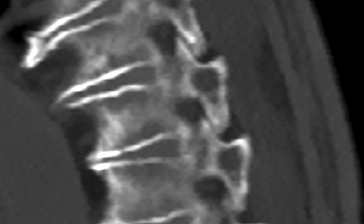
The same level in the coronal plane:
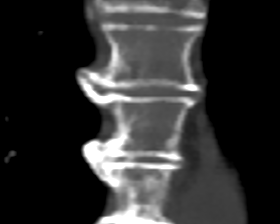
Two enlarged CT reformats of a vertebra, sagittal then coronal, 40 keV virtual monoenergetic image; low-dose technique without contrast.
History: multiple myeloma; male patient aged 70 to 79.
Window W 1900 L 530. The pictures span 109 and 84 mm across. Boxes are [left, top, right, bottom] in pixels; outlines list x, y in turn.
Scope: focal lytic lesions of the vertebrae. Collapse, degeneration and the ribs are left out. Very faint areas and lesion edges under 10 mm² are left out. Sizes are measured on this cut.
Thoracic spine.
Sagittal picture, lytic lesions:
No focal lytic lesion is marked on this image.
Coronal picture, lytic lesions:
Partly shown focal lytic lesion, at [169, 0, 185, 8].